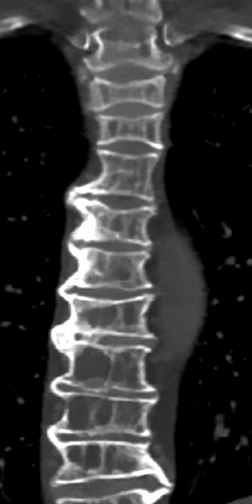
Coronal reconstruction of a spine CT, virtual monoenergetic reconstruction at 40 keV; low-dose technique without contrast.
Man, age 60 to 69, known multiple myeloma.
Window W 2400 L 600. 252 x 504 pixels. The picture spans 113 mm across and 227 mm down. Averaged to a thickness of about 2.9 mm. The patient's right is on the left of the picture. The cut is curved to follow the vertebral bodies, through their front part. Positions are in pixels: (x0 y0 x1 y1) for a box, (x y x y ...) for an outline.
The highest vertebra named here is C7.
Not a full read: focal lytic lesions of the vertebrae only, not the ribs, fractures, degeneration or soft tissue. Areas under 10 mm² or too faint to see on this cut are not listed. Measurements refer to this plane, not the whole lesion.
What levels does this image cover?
The image shows C7 to T11.
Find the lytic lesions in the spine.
Lytic lesion, partly visible, at (103 0 110 8).
Lytic lesion, 11 mm, at (136 33 148 56).
Lytic lesion, 5 mm, at (100 86 107 95).
Lytic lesion, 5 mm, at (145 85 156 94).
Lytic lesion, 8 mm, seen as 2 separate areas, of which the first was measured, (147 123 154 139) and (108 121 117 135).
Lytic lesion, 6 mm, seen as 2 separate areas, of which the first was measured, (126 175 137 186) and (140 164 146 180).
Lytic lesion, 9 mm, seen as 2 separate areas, of which the first was measured, (128 220 142 237) and (112 216 122 231).
Lytic lesion, 8 mm, at (112 267 130 280).
Lytic lesion, 16 mm, seen as 2 separate areas, of which the first was measured, (82 306 116 327) and (123 303 137 323).
Lytic lesion, 31 mm, seen as 2 separate areas, of which the first was measured, outline (85 348 98 350 109 358 109 363 113 366 120 362 130 369 132 365 137 364 137 387 128 386 124 379 114 381 111 373 105 379 100 376 89 377 86 380 77 379 73 375 75 359 81 355) and (121 349 133 362).
Lytic lesion, 22 mm, seen as 2 separate areas, of which the first was measured, (64 396 111 429) and (119 401 141 423).
Lytic lesion, 15 mm, seen as 2 separate areas, of which the first was measured, (69 446 100 470) and outline (109 447 115 448 113 456 115 460 118 460 121 456 126 457 128 462 134 462 133 467 129 471 115 468 108 473 105 463 106 449).
Lytic lesion, partly visible, at (119 496 131 503).